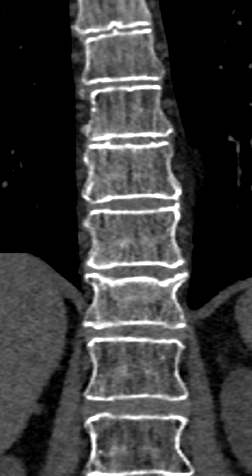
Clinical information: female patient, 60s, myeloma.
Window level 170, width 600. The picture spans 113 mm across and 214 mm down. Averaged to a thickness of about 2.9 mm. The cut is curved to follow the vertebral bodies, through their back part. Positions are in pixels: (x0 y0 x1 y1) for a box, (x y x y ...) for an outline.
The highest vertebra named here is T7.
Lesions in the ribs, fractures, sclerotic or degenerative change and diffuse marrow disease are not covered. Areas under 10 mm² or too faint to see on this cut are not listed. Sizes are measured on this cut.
Coronal CT reformat of the spine, conventional reconstruction; unenhanced low-dose dual-energy scan.
The image shows T7 to L2.
Vertebrae:
T7: (75 0 150 32)
T8: (82 29 163 83)
T9: (84 86 172 140)
T10: (84 142 181 202)
T11: (84 205 183 268)
T12: (84 273 187 328)
L1: (84 338 187 399)
L2: (86 413 194 475)
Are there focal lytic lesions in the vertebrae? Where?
Osteolytic lesion, 0.6 x 0.4 cm, at (106 65 115 76).
Osteolytic lesion, 1.3 x 0.6 cm, at (95 94 113 119).
Osteolytic lesion, 0.8 x 0.6 cm, at (141 91 153 107).
Osteolytic lesion, 2.0 x 0.8 cm, outline (158 152 161 153 166 161 165 167 168 174 165 180 170 190 173 192 172 194 167 194 164 190 155 188 164 183 164 178 162 176 156 175 154 172 150 171 155 168 154 162 158 158 156 156 156 153).
Osteolytic lesion, 1.1 x 0.7 cm, at (97 352 113 374).
Osteolytic lesion, 1.0 x 0.4 cm, at (166 357 174 377).
Osteolytic lesion, 0.4 x 0.2 cm, at (167 388 176 393).
Osteolytic lesion, 1.6 x 1.0 cm, outline (114 424 120 426 117 430 120 434 112 435 109 438 105 446 109 448 107 452 102 450 96 452 97 438 99 436 98 430 108 429).
Osteolytic lesion, 0.5 x 0.4 cm, at (99 456 108 465).
Osteolytic lesion, 0.8 x 0.4 cm, at (136 459 152 468).